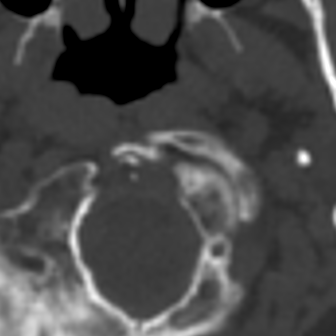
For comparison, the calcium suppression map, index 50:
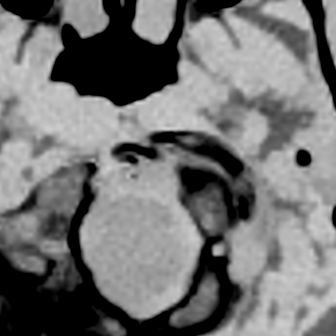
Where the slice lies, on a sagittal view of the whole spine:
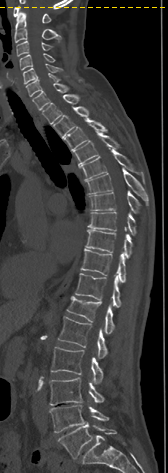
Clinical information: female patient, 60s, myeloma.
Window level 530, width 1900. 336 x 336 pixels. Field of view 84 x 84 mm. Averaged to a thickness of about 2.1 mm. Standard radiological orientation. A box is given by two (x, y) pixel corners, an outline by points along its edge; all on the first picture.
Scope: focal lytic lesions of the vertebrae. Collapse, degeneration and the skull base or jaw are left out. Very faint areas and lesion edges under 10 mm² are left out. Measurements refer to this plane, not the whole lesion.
First image: axial CT slice, enlarged on the vertebra, standard (polyenergetic) image; low-dose, no contrast.
Level: C1.
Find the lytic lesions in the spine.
No lytic lesion was outlined on this cut.